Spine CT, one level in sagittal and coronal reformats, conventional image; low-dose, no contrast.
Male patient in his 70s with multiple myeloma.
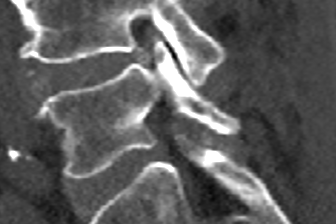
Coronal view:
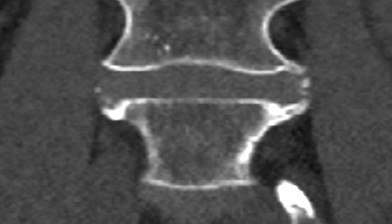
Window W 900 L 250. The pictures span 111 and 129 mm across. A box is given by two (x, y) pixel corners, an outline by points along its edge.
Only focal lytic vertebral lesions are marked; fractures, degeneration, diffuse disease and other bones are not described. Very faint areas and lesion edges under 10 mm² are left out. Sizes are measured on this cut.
Lumbar spine.
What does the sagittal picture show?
No lytic lesion was outlined on this cut.
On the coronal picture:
No lytic lesion is recorded on this cut.